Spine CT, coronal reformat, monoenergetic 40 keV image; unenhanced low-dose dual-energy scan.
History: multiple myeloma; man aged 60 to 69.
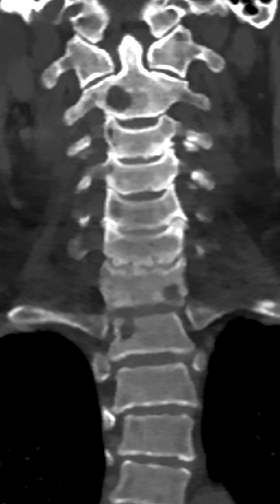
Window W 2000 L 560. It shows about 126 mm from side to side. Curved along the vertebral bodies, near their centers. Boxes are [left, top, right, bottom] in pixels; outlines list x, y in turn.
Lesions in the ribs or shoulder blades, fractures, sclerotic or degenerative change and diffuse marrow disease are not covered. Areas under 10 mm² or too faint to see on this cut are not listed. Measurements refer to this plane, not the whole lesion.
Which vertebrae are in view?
Levels shown: C1 to T4.
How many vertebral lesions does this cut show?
Three lytic lesions.
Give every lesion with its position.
1.2 x 1.0 cm lytic lesion, at [106, 87, 131, 108].
1.0 x 0.8 cm lytic lesion, at [163, 284, 179, 302].
0.9 x 0.7 cm lytic lesion, at [119, 321, 135, 338].